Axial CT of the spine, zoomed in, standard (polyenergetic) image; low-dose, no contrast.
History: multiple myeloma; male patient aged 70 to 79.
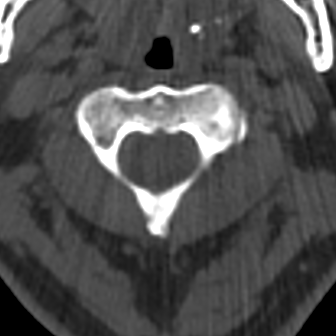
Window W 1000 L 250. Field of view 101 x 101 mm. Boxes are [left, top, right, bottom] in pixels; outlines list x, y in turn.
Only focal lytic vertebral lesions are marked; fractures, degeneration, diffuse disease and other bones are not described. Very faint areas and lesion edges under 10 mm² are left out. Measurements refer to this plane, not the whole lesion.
The slice passes through C2.
Spine lesions on this image:
No lytic lesion is recorded on this cut.